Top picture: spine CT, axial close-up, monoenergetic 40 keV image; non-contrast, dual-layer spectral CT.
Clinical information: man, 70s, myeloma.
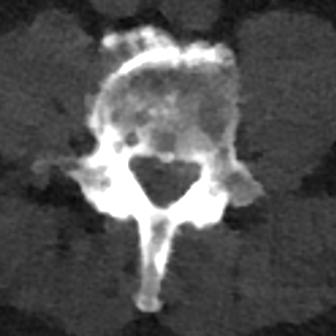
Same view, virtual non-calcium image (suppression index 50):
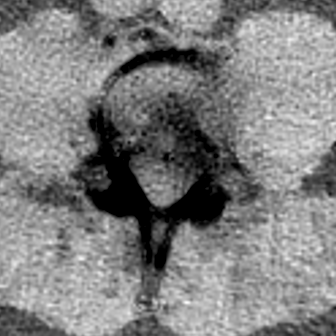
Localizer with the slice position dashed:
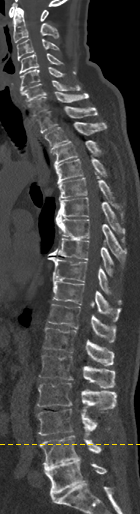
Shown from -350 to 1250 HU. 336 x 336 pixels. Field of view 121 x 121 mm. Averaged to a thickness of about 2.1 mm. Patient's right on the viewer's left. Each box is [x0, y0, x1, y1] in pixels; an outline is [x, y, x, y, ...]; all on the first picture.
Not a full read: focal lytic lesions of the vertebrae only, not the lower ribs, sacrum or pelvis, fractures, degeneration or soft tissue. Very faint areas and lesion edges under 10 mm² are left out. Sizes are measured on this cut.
Levels in the slice: L3 and L4.
Vertebra: [34, 27, 260, 311].
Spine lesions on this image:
18 x 7 mm focal lytic lesion, at [131, 71, 178, 90]. 10 x 8 mm focal lytic lesion, at [152, 130, 175, 151].
In all, two focal lytic lesions on this image. The largest measures 18 x 7 mm.